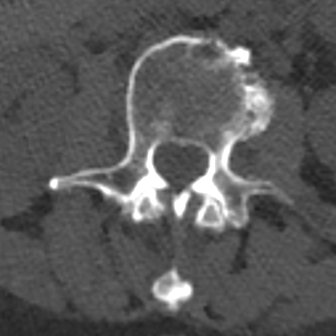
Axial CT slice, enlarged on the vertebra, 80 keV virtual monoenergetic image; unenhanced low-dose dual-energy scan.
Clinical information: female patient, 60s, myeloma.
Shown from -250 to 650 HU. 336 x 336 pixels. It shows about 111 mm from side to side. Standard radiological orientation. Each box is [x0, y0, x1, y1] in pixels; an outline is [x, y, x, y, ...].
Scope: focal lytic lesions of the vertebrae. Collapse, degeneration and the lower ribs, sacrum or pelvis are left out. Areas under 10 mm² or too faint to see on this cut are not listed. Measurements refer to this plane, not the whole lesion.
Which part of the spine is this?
Region: lumbar spine.
The vertebra's cross-section is at [50, 36, 285, 228].
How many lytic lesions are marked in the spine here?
One osteolytic lesion.
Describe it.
Osteolytic lesion, 0.8 x 0.4 cm, at [193, 46, 218, 58].